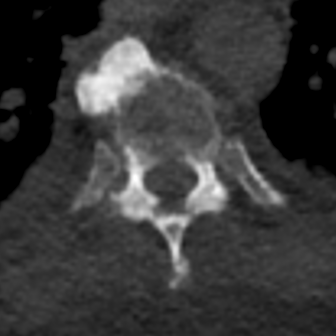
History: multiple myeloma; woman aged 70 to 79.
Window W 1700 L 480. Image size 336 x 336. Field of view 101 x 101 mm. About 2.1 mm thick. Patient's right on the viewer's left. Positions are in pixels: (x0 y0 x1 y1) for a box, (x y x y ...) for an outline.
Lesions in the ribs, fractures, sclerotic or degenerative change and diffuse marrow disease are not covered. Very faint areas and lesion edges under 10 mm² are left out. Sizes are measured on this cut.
Transverse CT image centered on the spine, standard (polyenergetic) image; low-dose, no contrast.
Thoracic spine.
Levels in the slice: T8 and T9.
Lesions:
| Label | Size on this cut | Position |
|---|---|---|
| osteolytic lesion | 1.4 x 1.0 cm | (127 97 168 133) |